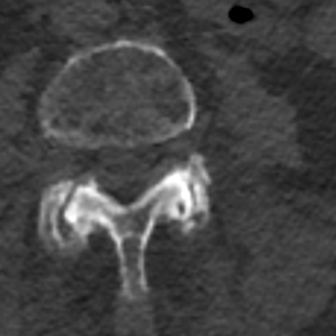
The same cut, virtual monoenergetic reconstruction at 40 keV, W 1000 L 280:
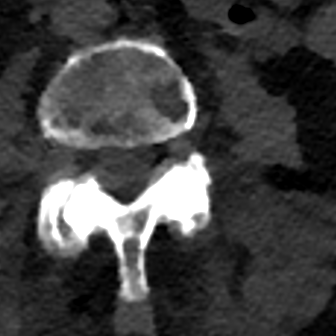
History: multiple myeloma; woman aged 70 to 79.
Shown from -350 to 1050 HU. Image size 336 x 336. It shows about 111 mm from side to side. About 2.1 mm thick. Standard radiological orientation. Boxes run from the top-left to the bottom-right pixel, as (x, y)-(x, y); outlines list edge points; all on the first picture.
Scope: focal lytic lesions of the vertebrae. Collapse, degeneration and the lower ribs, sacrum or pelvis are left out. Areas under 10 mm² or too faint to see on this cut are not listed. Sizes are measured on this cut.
First image: transverse CT image centered on the spine, conventional reconstruction; non-contrast, dual-layer spectral CT.
The slice lies in the lumbar spine.
Vertebra: (38, 38)-(207, 298).
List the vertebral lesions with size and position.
7 x 4 mm osteolytic lesion, at (126, 241)-(137, 262).
14 x 10 mm osteolytic lesion, at (153, 80)-(187, 119).